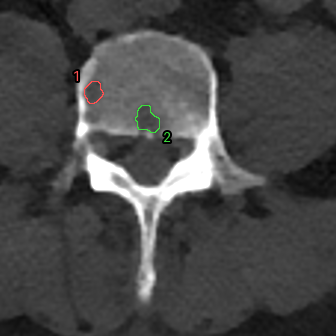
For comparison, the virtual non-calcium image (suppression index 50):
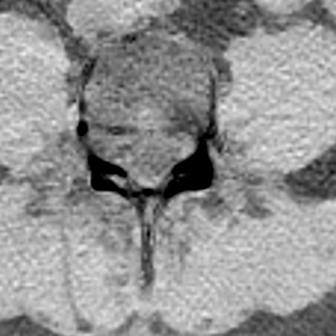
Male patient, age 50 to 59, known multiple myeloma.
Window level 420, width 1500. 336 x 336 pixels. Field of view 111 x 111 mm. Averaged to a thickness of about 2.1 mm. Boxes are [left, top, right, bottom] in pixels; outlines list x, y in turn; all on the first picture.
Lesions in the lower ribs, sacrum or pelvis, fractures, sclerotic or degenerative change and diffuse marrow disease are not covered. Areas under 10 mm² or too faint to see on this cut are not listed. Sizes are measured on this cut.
Top picture: transverse CT image centered on the spine, virtual monoenergetic reconstruction at 40 keV; unenhanced low-dose dual-energy scan.
Lumbar spine.
The vertebra's cross-section is at [53, 32, 263, 299].
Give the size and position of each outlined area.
1. Lytic lesion, 0.7 x 0.5 cm, at [85, 82, 102, 102].
2. Lytic lesion, 0.9 x 0.7 cm, at [136, 106, 158, 131].